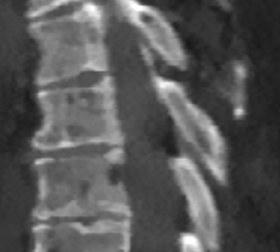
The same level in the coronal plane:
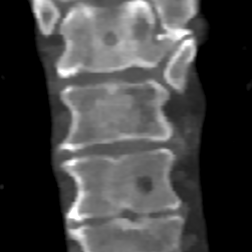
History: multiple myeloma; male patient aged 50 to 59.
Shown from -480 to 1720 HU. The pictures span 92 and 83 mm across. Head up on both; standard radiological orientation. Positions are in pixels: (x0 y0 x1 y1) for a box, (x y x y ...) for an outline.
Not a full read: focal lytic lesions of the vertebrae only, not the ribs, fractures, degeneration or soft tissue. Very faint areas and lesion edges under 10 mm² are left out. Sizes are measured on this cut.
Two enlarged CT reformats of a vertebra, sagittal then coronal, 40 keV virtual monoenergetic image; low-dose technique without contrast.
Thoracic spine.
Centered on T5. Neighbors in view: T3, T4, T6 and T7.
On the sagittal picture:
| Finding | Size | Location |
|---|---|---|
| focal osteolytic lesion | 9 x 4 mm | in 2 parts (size of the first), (81 91 100 114) and (68 126 83 136) |
| focal osteolytic lesion | 5 x 3 mm | (109 168 119 183) |
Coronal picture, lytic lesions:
| Finding | Size | Location |
|---|---|---|
| focal osteolytic lesion | 9 x 5 mm | (134 12 148 37) |
| focal osteolytic lesion | 15 x 8 mm | outline (134 87 154 91 152 98 145 102 154 111 154 119 145 125 146 130 138 129 146 118 134 106 135 100 129 91) |
| focal osteolytic lesion | 6 x 5 mm | (137 177 151 193) |